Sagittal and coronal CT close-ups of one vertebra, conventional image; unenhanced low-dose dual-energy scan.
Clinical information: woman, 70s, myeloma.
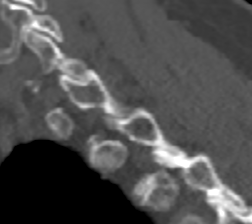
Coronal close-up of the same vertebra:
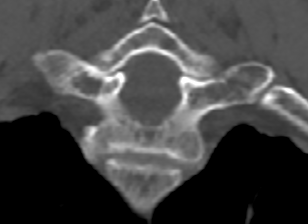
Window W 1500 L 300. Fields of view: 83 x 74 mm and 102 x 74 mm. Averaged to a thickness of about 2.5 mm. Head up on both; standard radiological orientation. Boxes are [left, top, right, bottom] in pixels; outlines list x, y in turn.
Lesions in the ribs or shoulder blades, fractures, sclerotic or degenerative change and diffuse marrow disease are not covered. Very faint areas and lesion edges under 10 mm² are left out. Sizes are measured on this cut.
Cervical and thoracic spine.
The pictures are centered on T1. Also in view: C6, C7, T2, T3 and T4.
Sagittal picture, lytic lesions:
5 mm focal lytic lesion, at [135, 121, 149, 132].
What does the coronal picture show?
6 mm focal lytic lesion, at [82, 79, 99, 92]. Focal lytic lesion, 10 mm, outline [129, 173, 146, 177, 155, 175, 156, 181, 149, 187, 149, 191, 143, 194, 136, 185, 127, 182, 125, 178].